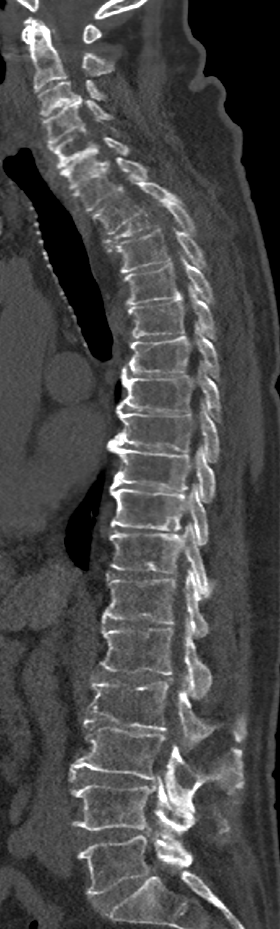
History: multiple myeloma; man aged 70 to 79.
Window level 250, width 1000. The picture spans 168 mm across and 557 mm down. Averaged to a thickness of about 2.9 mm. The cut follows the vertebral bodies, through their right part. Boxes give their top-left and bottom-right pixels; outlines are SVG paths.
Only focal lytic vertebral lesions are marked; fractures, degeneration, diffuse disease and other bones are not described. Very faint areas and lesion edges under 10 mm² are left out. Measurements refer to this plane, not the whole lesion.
Sagittal reconstruction of a spine CT, conventional image; unenhanced low-dose dual-energy scan.
Levels shown: C1 to L5.
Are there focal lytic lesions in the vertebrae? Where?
[{"label": "focal osteolytic lesion", "size": "10 x 6 mm", "location": "x1=37 y1=59 x2=53 y2=68", "density": "about 70 HU inside"},
{"label": "focal osteolytic lesion", "size": "8 x 6 mm", "location": "x1=52 y1=123 x2=62 y2=135"},
{"label": "focal osteolytic lesion", "size": "16 x 9 mm", "location": "x1=64 y1=133 x2=86 y2=155", "density": "about 30 HU inside"},
{"label": "focal osteolytic lesion", "size": "17 x 8 mm", "location": "x1=125 y1=495 x2=153 y2=511", "density": "about 40 HU inside"},
{"label": "focal osteolytic lesion", "size": "7 x 4 mm", "location": "x1=110 y1=652 x2=117 y2=663"},
{"label": "focal osteolytic lesion", "size": "12 x 9 mm", "location": "x1=177 y1=769 x2=194 y2=785", "density": "about 40 HU inside"},
{"label": "focal osteolytic lesion", "size": "14 x 9 mm", "location": "x1=92 y1=848 x2=107 y2=870", "density": "about 30 HU inside"}]